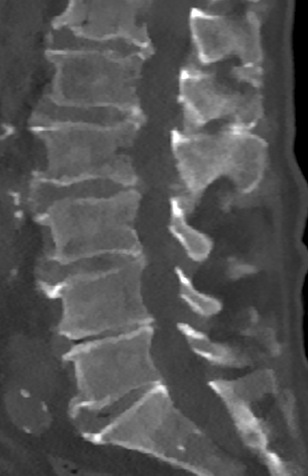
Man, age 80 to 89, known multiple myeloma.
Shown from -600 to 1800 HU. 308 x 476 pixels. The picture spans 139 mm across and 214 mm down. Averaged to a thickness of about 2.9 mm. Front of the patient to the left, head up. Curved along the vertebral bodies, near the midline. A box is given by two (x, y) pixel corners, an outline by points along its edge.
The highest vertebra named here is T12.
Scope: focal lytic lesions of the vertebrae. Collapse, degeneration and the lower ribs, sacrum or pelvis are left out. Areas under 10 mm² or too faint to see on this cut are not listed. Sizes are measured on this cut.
Spine CT, sagittal reformat, 40 keV virtual monoenergetic image; low-dose, no contrast.
The image shows T12 to L5.
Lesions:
No lytic lesion was outlined on this cut.